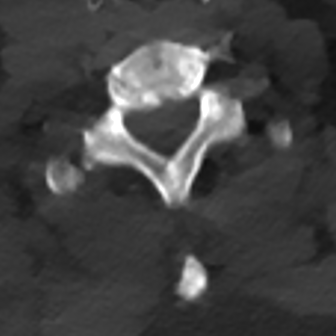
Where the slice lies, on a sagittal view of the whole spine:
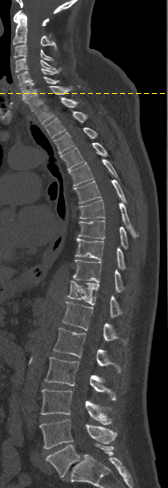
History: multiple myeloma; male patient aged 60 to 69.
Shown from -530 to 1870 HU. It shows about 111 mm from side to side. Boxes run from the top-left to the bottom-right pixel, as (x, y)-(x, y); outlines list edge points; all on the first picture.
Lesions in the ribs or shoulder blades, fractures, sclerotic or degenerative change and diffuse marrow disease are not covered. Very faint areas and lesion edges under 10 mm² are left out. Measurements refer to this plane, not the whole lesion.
First image: axial CT slice, enlarged on the vertebra, 40 keV virtual monoenergetic image; low-dose technique without contrast.
The slice cuts parts of C6, C7 and T1.
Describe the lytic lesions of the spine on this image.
No focal lytic lesion is marked on this image.